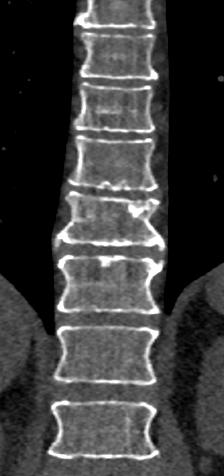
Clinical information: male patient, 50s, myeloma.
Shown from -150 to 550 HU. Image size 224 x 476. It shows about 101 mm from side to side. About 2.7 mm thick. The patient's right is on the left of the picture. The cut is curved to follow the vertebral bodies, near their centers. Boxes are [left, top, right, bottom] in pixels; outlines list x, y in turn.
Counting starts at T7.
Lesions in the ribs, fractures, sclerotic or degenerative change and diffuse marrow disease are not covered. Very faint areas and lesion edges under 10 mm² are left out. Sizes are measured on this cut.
Coronal CT reformat of the spine, conventional reconstruction; unenhanced low-dose dual-energy scan.
Vertebrae in view: T7 to L2.
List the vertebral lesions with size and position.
Focal osteolytic lesion, 0.9 x 0.4 cm, at [136, 1, 145, 20]. 0.7 x 0.4 cm focal osteolytic lesion, at [136, 43, 145, 57]. 0.5 x 0.2 cm focal osteolytic lesion, at [86, 96, 96, 101]. Focal osteolytic lesion, 0.9 x 0.4 cm, seen as 2 separate areas, of which the first was measured, [138, 91, 146, 110] and [120, 94, 133, 105]. 0.8 x 0.7 cm focal osteolytic lesion, at [88, 264, 103, 280]. 0.8 x 0.6 cm focal osteolytic lesion, at [126, 263, 138, 278].
Summary: six focal osteolytic lesions.